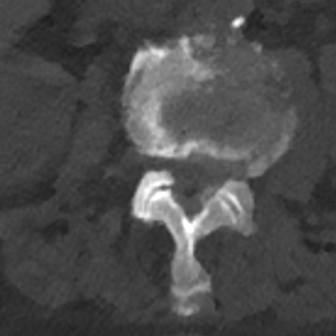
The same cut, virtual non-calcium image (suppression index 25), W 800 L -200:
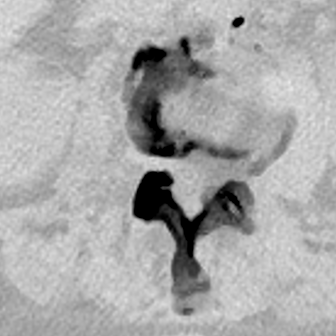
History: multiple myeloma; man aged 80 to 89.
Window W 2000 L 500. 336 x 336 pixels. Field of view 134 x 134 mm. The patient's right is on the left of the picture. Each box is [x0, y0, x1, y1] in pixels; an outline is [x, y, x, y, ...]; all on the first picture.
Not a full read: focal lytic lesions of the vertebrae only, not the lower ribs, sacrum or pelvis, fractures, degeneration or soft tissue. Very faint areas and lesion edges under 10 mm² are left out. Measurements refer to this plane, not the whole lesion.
Top picture: spine CT, axial close-up, 40 keV virtual monoenergetic image; low-dose, no contrast.
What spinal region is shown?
Region: lumbar spine.
Levels in the slice: L2 and L3.
Vertebra: [122, 37, 236, 314].
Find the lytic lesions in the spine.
No focal lytic lesion is marked on this image.